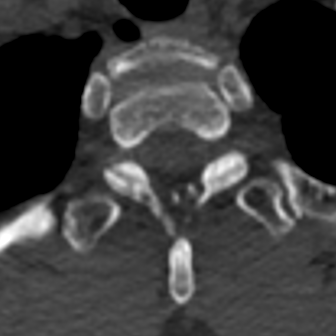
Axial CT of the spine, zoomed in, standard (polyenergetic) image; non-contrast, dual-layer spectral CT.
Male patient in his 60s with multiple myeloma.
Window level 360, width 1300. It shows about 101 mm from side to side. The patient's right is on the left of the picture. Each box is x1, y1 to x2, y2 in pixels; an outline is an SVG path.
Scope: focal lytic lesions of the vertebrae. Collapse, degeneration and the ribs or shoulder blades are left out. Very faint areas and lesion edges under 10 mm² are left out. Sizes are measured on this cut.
Thoracic spine.
Findings:
No lytic lesion is recorded on this cut.